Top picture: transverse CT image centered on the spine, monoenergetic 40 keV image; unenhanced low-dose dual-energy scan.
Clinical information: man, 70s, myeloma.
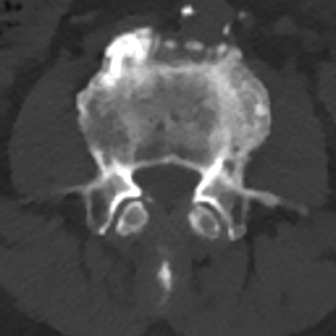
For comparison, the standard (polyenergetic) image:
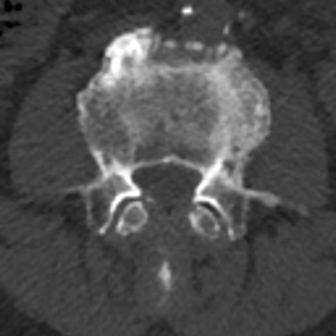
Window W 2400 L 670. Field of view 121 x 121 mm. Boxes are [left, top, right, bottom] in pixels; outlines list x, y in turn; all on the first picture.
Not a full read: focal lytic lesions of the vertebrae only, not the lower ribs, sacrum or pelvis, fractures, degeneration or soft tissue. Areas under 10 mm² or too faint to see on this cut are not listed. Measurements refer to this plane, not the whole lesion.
The slice lies in the lumbar spine.
Lesions:
No focal lytic lesion is marked on this image.